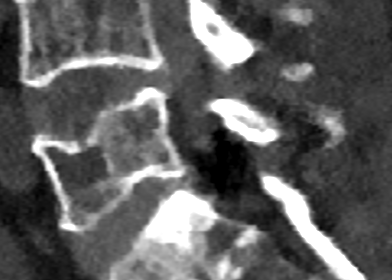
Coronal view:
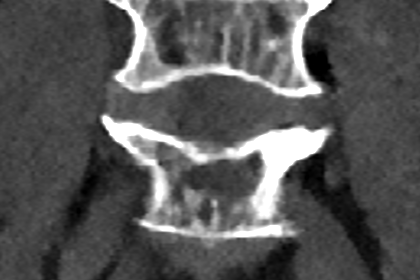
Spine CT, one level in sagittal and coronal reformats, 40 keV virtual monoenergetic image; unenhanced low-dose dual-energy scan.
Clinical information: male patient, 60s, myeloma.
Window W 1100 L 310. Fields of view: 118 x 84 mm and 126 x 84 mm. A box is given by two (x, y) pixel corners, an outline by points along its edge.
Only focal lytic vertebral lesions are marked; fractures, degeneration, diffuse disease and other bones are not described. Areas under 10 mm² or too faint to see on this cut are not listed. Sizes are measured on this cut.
The pictures show the lumbar spine.
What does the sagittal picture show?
Osteolytic lesion, partly visible, seen as 5 separate areas, (70, 0)-(103, 51), (110, 0)-(138, 50), outline (47, 33) (57, 36) (63, 51) (73, 45) (70, 55) (60, 56) (55, 64) (46, 56), (35, 0)-(51, 21) and (29, 48)-(42, 60).
Osteolytic lesion, 24 mm, seen as 2 separate areas, of which the first was measured, (46, 145)-(106, 212) and (123, 108)-(158, 140).
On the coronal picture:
- Osteolytic lesion, partly visible, seen as 7 separate areas, (143, 0)-(187, 64), (262, 3)-(287, 36), (185, 1)-(209, 22), (211, 26)-(223, 59), (260, 52)-(277, 78), (230, 34)-(242, 64) and (250, 23)-(260, 50).
- Osteolytic lesion, 29 mm, seen as 2 separate areas, of which the first was measured, outline (253, 154) (262, 162) (258, 184) (241, 202) (233, 204) (227, 219) (221, 216) (215, 199) (210, 200) (209, 224) (199, 219) (203, 196) (197, 190) (183, 190) (183, 202) (172, 200) (169, 180) (178, 177) (181, 170) (221, 159) (245, 161) and (155, 144)-(185, 170).